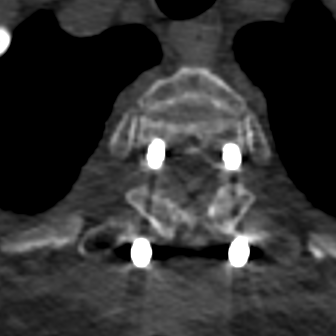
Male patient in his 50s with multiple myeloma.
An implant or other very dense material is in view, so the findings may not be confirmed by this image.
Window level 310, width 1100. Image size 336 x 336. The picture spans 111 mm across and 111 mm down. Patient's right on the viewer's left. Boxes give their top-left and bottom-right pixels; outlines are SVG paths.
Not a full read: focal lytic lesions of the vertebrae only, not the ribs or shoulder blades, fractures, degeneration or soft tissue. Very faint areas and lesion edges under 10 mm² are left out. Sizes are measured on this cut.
Axial CT slice, enlarged on the vertebra, conventional image; non-contrast, dual-layer spectral CT.
The slice lies in the thoracic spine.
Findings:
- Focal lytic lesion, 8 by 4 mm, at x1=153 y1=83 x2=175 y2=100.